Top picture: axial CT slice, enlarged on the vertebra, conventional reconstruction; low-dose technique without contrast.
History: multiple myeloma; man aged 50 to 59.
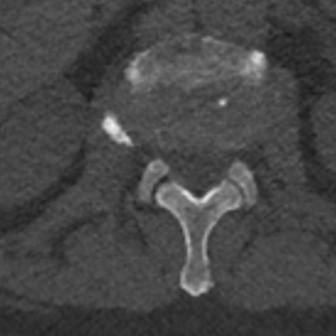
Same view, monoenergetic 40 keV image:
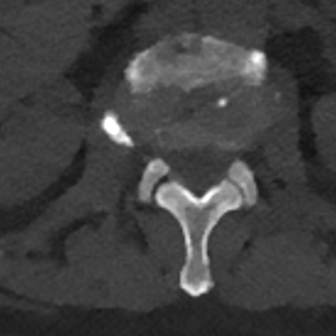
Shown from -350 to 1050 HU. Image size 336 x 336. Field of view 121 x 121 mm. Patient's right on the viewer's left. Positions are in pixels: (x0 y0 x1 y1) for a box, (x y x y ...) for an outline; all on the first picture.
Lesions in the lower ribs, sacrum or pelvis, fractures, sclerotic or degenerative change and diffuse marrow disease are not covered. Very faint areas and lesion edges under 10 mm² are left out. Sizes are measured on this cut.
The slice lies in the lumbar spine.
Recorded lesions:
No lytic lesion was outlined on this cut.